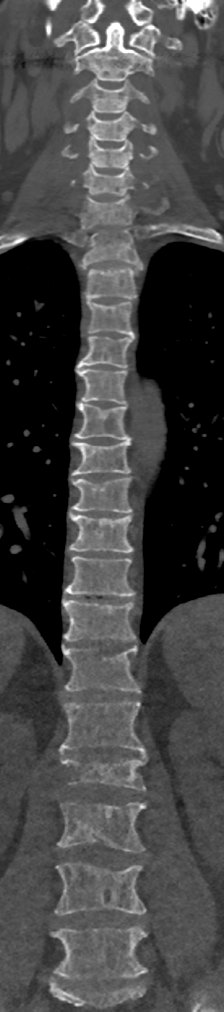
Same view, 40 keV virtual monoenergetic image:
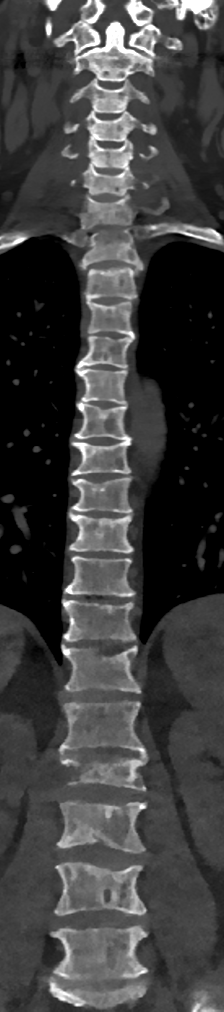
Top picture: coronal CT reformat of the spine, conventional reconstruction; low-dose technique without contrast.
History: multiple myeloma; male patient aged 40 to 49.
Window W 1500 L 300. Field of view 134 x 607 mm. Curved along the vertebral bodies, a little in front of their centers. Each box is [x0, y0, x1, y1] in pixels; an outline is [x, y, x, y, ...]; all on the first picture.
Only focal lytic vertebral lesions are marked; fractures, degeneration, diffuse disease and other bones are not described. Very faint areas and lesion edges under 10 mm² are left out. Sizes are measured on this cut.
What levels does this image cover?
Levels shown: C1 to L5.
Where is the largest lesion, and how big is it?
20 mm focal lytic lesion, at [99, 813, 129, 844]; about 80 HU inside.
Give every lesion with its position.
- 8 mm focal lytic lesion, at [115, 59, 127, 67].
- 9 mm focal lytic lesion, at [92, 352, 106, 360].
- 7 mm focal lytic lesion, at [110, 344, 121, 354].
- 6 mm focal lytic lesion, at [87, 422, 95, 430].
- 11 mm focal lytic lesion, at [104, 415, 114, 432]; about 60 HU inside.
- 8 mm focal lytic lesion, at [115, 458, 122, 469].
- 6 mm focal lytic lesion, at [88, 522, 96, 527].
- 15 mm focal lytic lesion, at [76, 606, 100, 615]; about 170 HU inside.
- 4 mm focal lytic lesion, at [128, 653, 133, 659].
- 12 mm focal lytic lesion, at [70, 763, 84, 780]; about 60 HU inside.
- 4 mm focal lytic lesion, at [121, 770, 127, 775].
- 6 mm focal lytic lesion, at [133, 779, 141, 786].
- 20 mm focal lytic lesion, at [99, 813, 129, 844]; about 80 HU inside.
- 7 mm focal lytic lesion, at [104, 890, 109, 901].
- 8 mm focal lytic lesion, in 2 parts (size of the first), [122, 879, 129, 890] and [120, 892, 126, 899].
- 9 mm focal lytic lesion, in 2 parts (size of the first), [114, 939, 126, 948] and [107, 947, 111, 957].